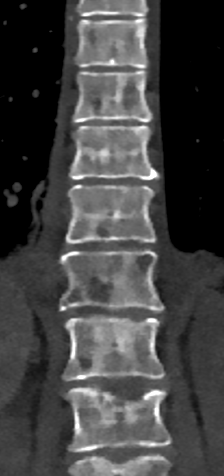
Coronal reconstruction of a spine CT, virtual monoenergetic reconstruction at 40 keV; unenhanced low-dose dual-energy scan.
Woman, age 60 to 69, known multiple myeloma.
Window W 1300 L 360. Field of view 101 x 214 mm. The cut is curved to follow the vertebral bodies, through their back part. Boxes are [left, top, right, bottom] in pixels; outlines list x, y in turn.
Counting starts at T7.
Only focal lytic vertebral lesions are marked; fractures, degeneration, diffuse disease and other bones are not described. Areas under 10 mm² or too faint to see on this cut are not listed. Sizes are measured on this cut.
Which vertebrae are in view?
Vertebrae in view: T7 to L3.
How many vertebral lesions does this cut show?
Seven osteolytic lesions.
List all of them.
- Osteolytic lesion, 5 x 3 mm, at [88, 30, 95, 41].
- Osteolytic lesion, 5 x 4 mm, at [91, 98, 100, 109].
- Osteolytic lesion, 7 x 5 mm, at [67, 290, 80, 301].
- Osteolytic lesion, 12 x 10 mm, at [88, 277, 112, 301].
- Osteolytic lesion, 9 x 6 mm, at [136, 255, 152, 273].
- Osteolytic lesion, 7 x 5 mm, at [79, 356, 91, 368].
- Osteolytic lesion, partly visible, at [146, 465, 158, 475].